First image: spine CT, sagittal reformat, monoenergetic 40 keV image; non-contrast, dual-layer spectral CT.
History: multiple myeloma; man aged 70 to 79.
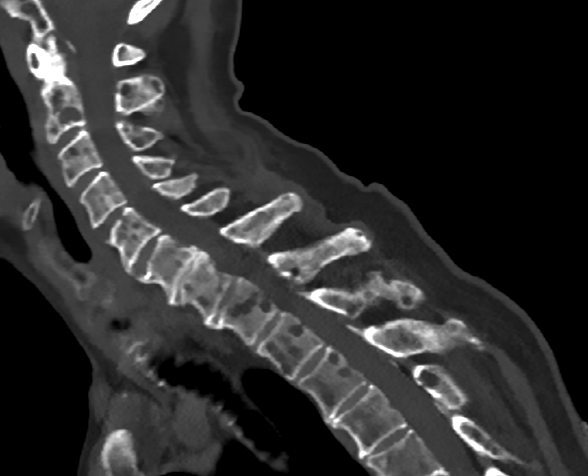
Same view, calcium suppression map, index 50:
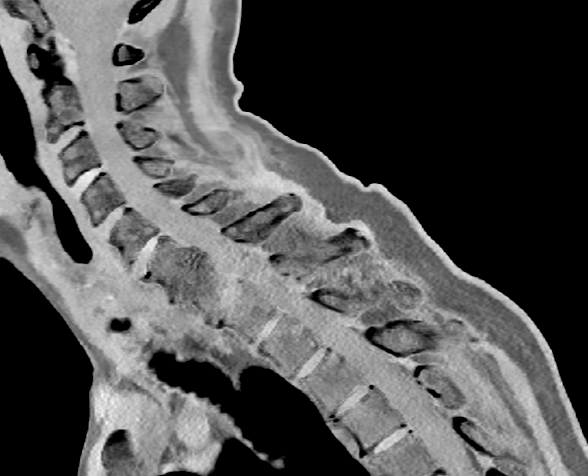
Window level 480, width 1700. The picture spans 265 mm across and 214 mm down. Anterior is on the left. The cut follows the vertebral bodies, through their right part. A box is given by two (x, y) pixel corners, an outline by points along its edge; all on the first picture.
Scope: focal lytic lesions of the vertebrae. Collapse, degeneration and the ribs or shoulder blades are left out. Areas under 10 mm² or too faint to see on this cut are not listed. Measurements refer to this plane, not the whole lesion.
Levels shown: C1 to T5.
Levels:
C1: (27, 44)-(144, 78); C2: (41, 40)-(163, 142); C3: (58, 123)-(161, 185); C4: (79, 156)-(174, 226); C5: (110, 174)-(197, 273); C6: (138, 189)-(228, 303); C7: (176, 193)-(300, 324); T1: (213, 228)-(369, 344); T2: (257, 276)-(422, 379); T3: (297, 318)-(477, 421); T4: (333, 366)-(463, 457); T5: (366, 405)-(508, 475)
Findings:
[{"label": "focal lytic lesion", "size": "17 x 10 mm", "location": "outline (56, 91) (61, 92) (59, 96) (61, 107) (73, 107) (76, 109) (81, 116) (78, 120) (70, 119) (67, 122) (60, 122) (58, 118) (60, 113) (58, 111) (55, 113) (53, 112) (53, 103) (51, 100) (52, 95)"},
{"label": "focal lytic lesion", "size": "5 x 3 mm", "location": "(69, 147)-(78, 154)"},
{"label": "focal lytic lesion", "size": "5 x 4 mm", "location": "(198, 296)-(208, 305)"},
{"label": "focal lytic lesion", "size": "15 x 6 mm", "location": "in 2 parts (size of the first), outline (251, 293) (256, 293) (256, 303) (250, 311) (245, 314) (232, 316) (231, 313) (235, 306) (249, 299) and (260, 301)-(269, 311)"},
{"label": "focal lytic lesion", "size": "18 x 5 mm", "location": "in 2 parts (size of the first), outline (269, 341) (273, 342) (278, 350) (285, 356) (285, 359) (291, 368) (290, 373) (285, 373) (282, 370) (281, 363) (266, 347) and (281, 337)-(302, 358)"},
{"label": "focal lytic lesion", "size": "7 x 5 mm", "location": "(288, 325)-(302, 336)"},
{"label": "focal lytic lesion", "size": "12 x 5 mm", "location": "(318, 382)-(334, 406)"},
{"label": "focal lytic lesion", "size": "6 x 4 mm", "location": "(329, 354)-(337, 364)"},
{"label": "focal lytic lesion", "size": "6 x 4 mm", "location": "(338, 367)-(350, 376)"},
{"label": "focal lytic lesion", "size": "11 x 8 mm", "location": "(362, 421)-(379, 445)"},
{"label": "focal lytic lesion", "size": "8 x 5 mm", "location": "(422, 370)-(436, 386)"},
{"label": "focal lytic lesion", "size": "6 x 3 mm", "location": "(419, 462)-(427, 472)"}]